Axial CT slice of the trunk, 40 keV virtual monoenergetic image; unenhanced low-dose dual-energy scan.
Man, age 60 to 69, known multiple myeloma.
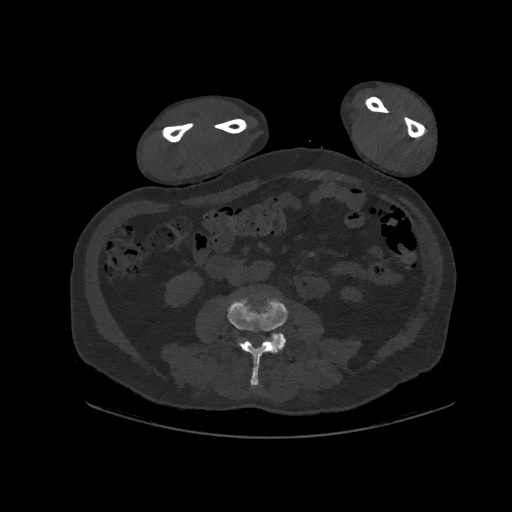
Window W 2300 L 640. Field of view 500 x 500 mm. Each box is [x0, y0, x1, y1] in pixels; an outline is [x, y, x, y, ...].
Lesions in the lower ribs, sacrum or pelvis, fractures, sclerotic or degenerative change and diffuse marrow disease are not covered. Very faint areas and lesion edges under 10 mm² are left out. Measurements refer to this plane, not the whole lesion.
Lumbar spine.
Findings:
No lytic lesion is recorded on this cut.